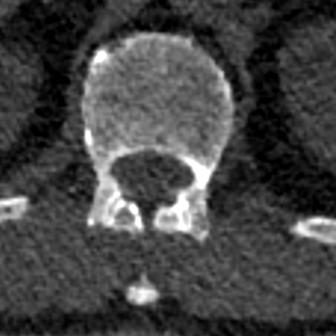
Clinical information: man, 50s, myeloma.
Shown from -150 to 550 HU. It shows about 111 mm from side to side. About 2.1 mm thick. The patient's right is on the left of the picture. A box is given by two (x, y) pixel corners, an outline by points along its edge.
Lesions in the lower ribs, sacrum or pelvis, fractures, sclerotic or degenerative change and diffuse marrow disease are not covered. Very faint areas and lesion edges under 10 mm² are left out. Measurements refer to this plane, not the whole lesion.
Axial CT of the spine, zoomed in, conventional image; non-contrast, dual-layer spectral CT.
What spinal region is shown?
The slice lies in the thoracic and lumbar spine.
The slice cuts parts of T12 and L1.
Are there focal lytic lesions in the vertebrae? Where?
No lytic lesion was outlined on this cut.